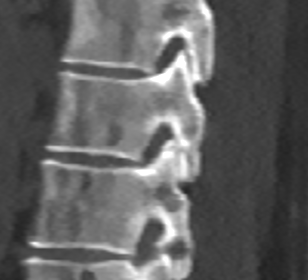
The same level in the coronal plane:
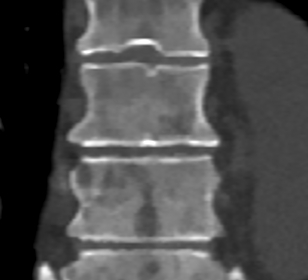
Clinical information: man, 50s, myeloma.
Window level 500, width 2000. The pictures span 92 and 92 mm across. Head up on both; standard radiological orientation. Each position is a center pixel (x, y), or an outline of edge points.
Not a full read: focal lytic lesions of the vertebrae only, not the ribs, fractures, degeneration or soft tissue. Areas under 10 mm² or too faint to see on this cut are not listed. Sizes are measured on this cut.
Spine CT, one level in sagittal and coronal reformats, 40 keV virtual monoenergetic image; low-dose technique without contrast.
The pictures show the thoracic spine.
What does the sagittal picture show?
Lytic lesion, 8 x 4 mm, at center (80, 132). 7 x 4 mm lytic lesion, at center (114, 133). 5 x 4 mm lytic lesion, at center (178, 249).
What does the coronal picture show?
11 x 7 mm lytic lesion, outline (182, 112) (194, 112) (186, 123) (188, 133) (176, 134) (172, 129) (168, 134) (165, 133) (166, 129) (171, 128) (171, 124) (165, 121) (165, 118) (175, 118). Lytic lesion, 7 x 4 mm, at center (85, 173). 16 x 7 mm lytic lesion, outline (147, 185) (151, 186) (151, 202) (155, 213) (160, 216) (158, 221) (161, 231) (157, 231) (153, 236) (142, 234) (137, 228) (140, 223) (140, 209) (145, 201) (143, 189). Lytic lesion, 7 x 4 mm, at center (148, 269).
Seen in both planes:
Sagittal center (114, 133) matches coronal center (179, 123); AP 4 mm, transverse 9 mm, craniocaudal 7 mm.